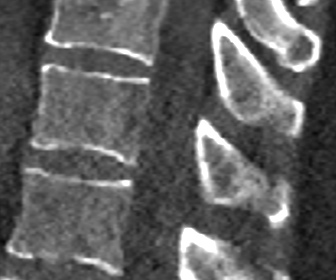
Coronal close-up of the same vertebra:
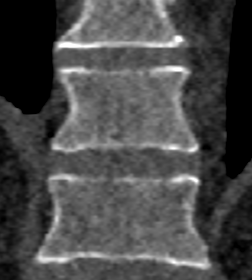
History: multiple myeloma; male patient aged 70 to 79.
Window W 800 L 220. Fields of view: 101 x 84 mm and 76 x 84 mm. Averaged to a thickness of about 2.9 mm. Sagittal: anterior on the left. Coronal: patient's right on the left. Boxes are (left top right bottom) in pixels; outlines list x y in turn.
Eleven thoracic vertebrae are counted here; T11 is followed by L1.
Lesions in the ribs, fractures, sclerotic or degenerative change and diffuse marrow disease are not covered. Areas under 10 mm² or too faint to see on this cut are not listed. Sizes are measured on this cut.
Two enlarged CT reformats of a vertebra, sagittal then coronal, conventional image; low-dose, no contrast.
Thoracic and lumbar spine.
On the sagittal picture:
No lytic lesion is recorded on this cut.
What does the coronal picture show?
No lytic lesion was outlined on this cut.